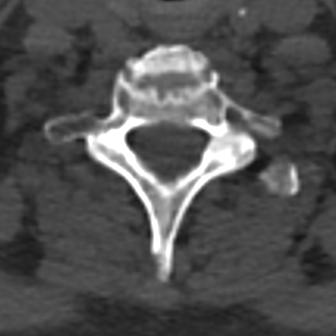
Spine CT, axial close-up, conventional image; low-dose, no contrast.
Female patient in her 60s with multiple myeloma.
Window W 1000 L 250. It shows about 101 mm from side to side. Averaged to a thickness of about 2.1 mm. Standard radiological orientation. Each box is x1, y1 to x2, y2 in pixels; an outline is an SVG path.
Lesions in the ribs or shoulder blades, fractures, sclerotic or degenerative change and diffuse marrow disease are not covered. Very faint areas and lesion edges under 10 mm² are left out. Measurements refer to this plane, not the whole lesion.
Region: cervical and thoracic spine.
Findings:
Focal osteolytic lesion, 6 by 2 mm, at x1=120 y1=92 x2=128 y2=112.
In all, one focal osteolytic lesion on this image.